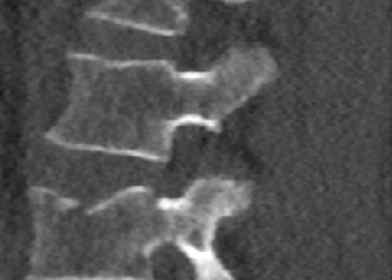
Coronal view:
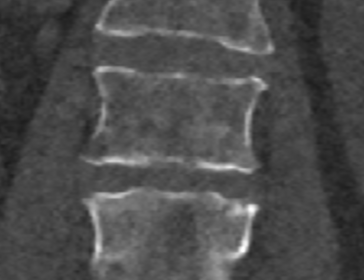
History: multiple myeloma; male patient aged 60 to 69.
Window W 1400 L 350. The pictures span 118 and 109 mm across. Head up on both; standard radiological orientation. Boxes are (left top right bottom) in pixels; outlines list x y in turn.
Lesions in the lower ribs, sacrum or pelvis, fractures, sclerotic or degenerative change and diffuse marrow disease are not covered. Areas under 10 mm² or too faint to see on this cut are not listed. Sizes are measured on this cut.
Sagittal and coronal CT close-ups of one vertebra, standard (polyenergetic) image; non-contrast, dual-layer spectral CT.
The pictures show the lumbar spine.
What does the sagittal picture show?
| Finding | Size | Location |
|---|---|---|
| focal osteolytic lesion | 21 x 12 mm, about 60 HU inside | (117 78 185 119) |
| focal osteolytic lesion | 11 x 9 mm, about 40 HU inside | seen as 2 separate areas, of which the first was measured, (69 246 100 275) and (127 256 145 271) |
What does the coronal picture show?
| Label | Size on this cut | Position |
|---|---|---|
| focal osteolytic lesion | 8 x 6 mm | (226 12 247 39) |
| focal osteolytic lesion | 9 x 6 mm | (81 134 107 158) |
| focal osteolytic lesion | 14 x 11 mm, about 60 HU inside | (105 84 141 127) |
| focal osteolytic lesion | 21 x 10 mm, about 30 HU inside | (161 204 195 272) |
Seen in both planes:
The lesion at (117 78 185 119) (sagittal) is the one at (105 84 141 127) (coronal): 20 mm front to back, 11 mm side to side, 13 mm tall.